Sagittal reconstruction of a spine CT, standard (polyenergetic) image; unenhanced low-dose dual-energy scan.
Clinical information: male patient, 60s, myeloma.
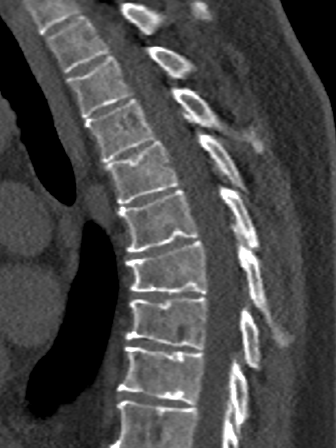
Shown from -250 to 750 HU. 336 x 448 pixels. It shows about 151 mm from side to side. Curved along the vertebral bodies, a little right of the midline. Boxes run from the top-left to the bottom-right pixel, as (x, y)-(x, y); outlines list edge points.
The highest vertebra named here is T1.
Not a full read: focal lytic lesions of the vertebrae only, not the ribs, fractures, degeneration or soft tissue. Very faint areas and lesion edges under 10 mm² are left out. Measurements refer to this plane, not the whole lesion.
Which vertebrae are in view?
The image shows T1 to T10.
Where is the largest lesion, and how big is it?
14 x 8 mm osteolytic lesion, at (134, 353)-(157, 380).
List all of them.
- 9 x 7 mm osteolytic lesion, at (121, 113)-(140, 129).
- 7 x 3 mm osteolytic lesion, at (178, 325)-(185, 340).
- 14 x 8 mm osteolytic lesion, at (134, 353)-(157, 380).
- 10 x 5 mm osteolytic lesion, at (150, 423)-(161, 443).